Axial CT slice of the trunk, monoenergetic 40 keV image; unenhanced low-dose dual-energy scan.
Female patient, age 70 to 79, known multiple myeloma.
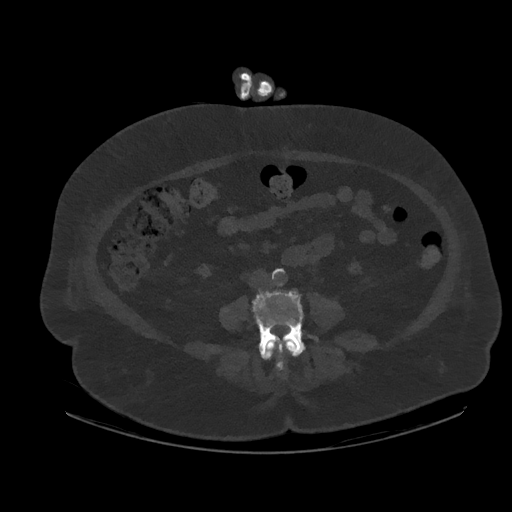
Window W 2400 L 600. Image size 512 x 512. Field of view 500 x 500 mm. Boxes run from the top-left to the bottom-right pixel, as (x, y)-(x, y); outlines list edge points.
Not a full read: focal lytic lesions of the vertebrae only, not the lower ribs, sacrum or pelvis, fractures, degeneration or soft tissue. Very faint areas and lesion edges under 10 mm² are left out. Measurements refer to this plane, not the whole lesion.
The slice lies in the lumbar spine.
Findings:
No focal lytic lesion is marked on this image.